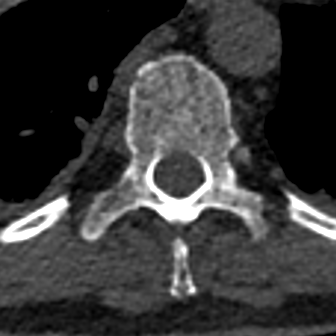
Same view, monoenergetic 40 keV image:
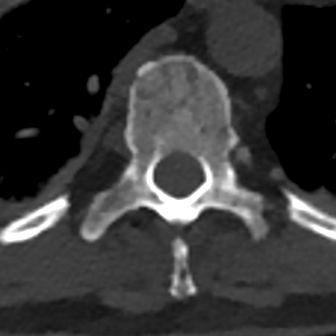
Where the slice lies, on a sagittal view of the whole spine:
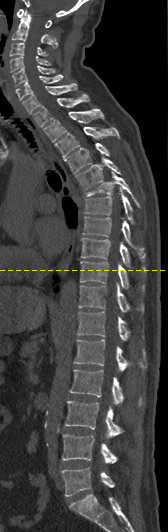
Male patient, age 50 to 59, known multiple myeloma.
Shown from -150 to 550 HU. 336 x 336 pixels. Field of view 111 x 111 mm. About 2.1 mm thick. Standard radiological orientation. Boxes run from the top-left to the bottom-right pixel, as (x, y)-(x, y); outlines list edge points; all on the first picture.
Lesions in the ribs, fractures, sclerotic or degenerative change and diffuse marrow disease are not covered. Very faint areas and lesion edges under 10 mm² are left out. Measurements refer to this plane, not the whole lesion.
First image: axial CT of the spine, zoomed in, standard (polyenergetic) image; unenhanced low-dose dual-energy scan.
Levels in the slice: T9 and T10.
The vertebra's cross-section is at (80, 53)-(265, 238).
Recorded lesions:
[{"label": "focal lytic lesion", "size": "0.5 x 0.4 cm", "location": "(186, 68)-(197, 81)"}]